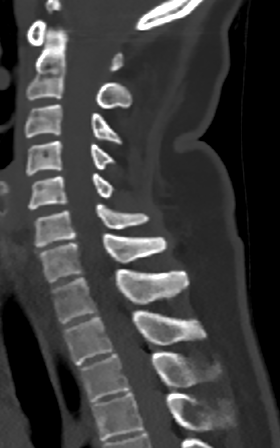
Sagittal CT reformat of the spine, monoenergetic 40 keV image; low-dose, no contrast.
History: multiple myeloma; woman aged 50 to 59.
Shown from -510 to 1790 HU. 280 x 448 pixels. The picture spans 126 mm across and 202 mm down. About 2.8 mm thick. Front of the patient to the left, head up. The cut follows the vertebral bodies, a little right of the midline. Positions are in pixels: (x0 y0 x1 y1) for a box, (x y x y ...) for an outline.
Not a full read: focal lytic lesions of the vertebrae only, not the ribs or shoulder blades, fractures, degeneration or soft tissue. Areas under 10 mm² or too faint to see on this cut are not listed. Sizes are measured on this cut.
Vertebrae in view: C1 to T5.
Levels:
C1: (26 20 121 69)
C2: (26 30 131 108)
C3: (24 104 121 143)
C4: (26 141 113 174)
C5: (28 173 113 209)
C6: (36 204 148 247)
C7: (40 233 166 281)
T1: (53 268 188 323)
T2: (65 311 205 364)
T3: (81 352 215 401)
T4: (93 393 210 440)
T5: (104 434 210 447)
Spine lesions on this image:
Osteolytic lesion, 11 by 8 mm, at (183 402 199 423).